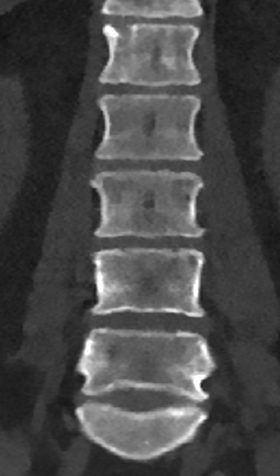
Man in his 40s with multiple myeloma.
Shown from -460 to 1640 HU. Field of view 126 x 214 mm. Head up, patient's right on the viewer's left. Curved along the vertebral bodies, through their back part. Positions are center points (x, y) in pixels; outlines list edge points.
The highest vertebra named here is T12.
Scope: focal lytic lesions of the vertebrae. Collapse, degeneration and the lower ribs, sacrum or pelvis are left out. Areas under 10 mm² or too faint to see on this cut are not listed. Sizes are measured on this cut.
Coronal CT reformat of the spine, virtual monoenergetic reconstruction at 40 keV; unenhanced low-dose dual-energy scan.
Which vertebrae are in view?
The image shows T12 to L5.
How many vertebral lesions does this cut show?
One osteolytic lesion.
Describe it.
- Osteolytic lesion, 6 x 3 mm, at center (156, 54).